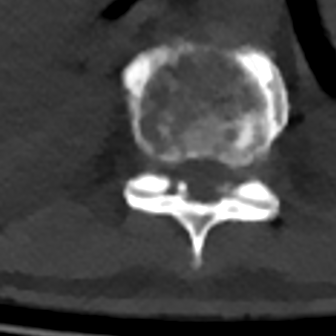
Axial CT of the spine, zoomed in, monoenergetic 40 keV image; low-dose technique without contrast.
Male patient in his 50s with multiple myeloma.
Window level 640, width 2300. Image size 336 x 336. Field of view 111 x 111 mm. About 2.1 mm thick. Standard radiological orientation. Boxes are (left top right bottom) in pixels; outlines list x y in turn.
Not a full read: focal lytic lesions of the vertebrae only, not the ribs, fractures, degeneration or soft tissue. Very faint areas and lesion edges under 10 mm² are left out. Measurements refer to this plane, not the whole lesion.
Thoracic spine.
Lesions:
3.4 x 1.7 cm focal osteolytic lesion, in 2 parts (size of the first), outline (211 51 228 68 240 69 238 81 251 88 257 107 245 111 234 102 226 102 223 108 231 118 222 119 208 102 194 99 192 89 164 69 167 65 174 67 179 57 188 57 200 65) and outline (162 86 168 86 169 102 154 119 154 129 157 133 157 141 155 141 147 139 141 133 141 121 155 110 155 101 149 96 150 89).